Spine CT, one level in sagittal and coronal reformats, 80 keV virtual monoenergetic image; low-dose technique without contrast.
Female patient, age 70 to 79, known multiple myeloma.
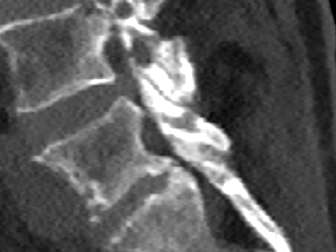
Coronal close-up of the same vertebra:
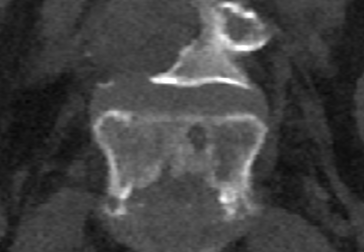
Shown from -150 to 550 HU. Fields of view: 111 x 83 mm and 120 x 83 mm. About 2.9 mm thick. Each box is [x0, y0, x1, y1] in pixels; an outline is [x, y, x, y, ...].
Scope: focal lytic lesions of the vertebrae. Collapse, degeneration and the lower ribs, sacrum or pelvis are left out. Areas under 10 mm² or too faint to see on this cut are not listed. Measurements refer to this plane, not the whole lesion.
Lumbar spine.
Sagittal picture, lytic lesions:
| Label | Size on this cut | Position |
|---|---|---|
| focal osteolytic lesion | 16 mm | outline [96, 141, 122, 142, 119, 154, 110, 155, 105, 162, 104, 180, 94, 179, 88, 173, 88, 170, 97, 164, 97, 155, 90, 149, 91, 144] |
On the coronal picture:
| Label | Size on this cut | Position |
|---|---|---|
| focal osteolytic lesion | 24 mm | outline [171, 42, 178, 44, 178, 56, 169, 68, 149, 76, 146, 79, 148, 84, 120, 85, 119, 77, 152, 61] |
| focal osteolytic lesion | 21 mm | outline [168, 163, 171, 176, 185, 173, 199, 176, 210, 190, 190, 197, 147, 191, 150, 183, 161, 175] |
| focal osteolytic lesion | 17 mm | seen as 2 separate areas, of which the first was measured, outline [214, 140, 254, 140, 251, 145, 238, 146, 235, 148, 236, 152, 226, 156, 231, 167, 225, 179, 219, 179, 215, 175, 220, 161, 216, 157] and [190, 140, 209, 152] |